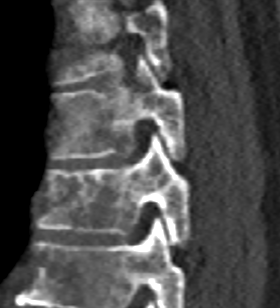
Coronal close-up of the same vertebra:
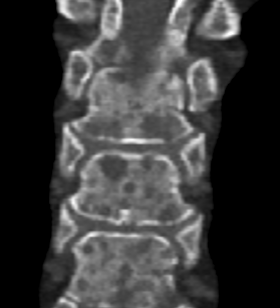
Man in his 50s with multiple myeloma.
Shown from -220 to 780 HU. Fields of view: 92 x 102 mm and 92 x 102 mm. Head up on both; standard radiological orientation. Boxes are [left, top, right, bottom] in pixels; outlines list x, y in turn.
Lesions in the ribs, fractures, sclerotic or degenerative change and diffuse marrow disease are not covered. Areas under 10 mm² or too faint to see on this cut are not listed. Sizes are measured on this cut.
Two enlarged CT reformats of a vertebra, sagittal then coronal, conventional image; unenhanced low-dose dual-energy scan.
Region: thoracic spine.
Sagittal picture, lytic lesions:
- 13 by 6 mm focal lytic lesion, outline [94, 124, 107, 127, 110, 134, 126, 137, 128, 141, 124, 145, 124, 150, 118, 152, 103, 141, 97, 141, 93, 129].
- 17 by 12 mm focal lytic lesion, in 2 parts (size of the first), outline [105, 185, 115, 197, 115, 200, 109, 204, 112, 210, 110, 215, 112, 224, 100, 228, 76, 226, 69, 216, 76, 213, 78, 209, 87, 213, 90, 204, 97, 200, 100, 190] and [54, 178, 78, 206].
- 18 by 10 mm focal lytic lesion, at [45, 262, 83, 305].
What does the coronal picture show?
- 13 by 5 mm focal lytic lesion, at [81, 121, 120, 137].
- 12 by 8 mm focal lytic lesion, at [143, 117, 177, 141].
- 9 by 7 mm focal lytic lesion, at [99, 157, 126, 179].
- 4 by 3 mm focal lytic lesion, at [143, 157, 152, 169].
- 5 by 4 mm focal lytic lesion, at [158, 210, 174, 221].
- 4 by 3 mm focal lytic lesion, at [78, 279, 88, 290].
- 10 by 4 mm focal lytic lesion, at [125, 239, 151, 258].
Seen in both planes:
The lesion at [93, 124, 128, 152] (sagittal) is the one at [81, 121, 120, 137] (coronal): 12 mm front to back, 13 mm side to side, 9 mm tall.
Sagittal [45, 262, 83, 305] matches coronal [125, 239, 151, 258]; AP 13 mm, transverse 9 mm, craniocaudal 14 mm.